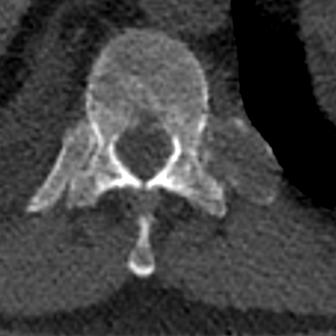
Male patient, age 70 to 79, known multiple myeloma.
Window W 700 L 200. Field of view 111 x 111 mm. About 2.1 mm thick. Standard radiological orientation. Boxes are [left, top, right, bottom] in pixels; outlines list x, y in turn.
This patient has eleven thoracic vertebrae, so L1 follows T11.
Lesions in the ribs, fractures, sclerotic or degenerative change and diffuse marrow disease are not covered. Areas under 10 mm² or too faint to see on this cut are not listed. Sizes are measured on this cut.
Axial CT of the spine, zoomed in, monoenergetic 80 keV image; low-dose, no contrast.
The slice lies in the thoracic spine.
The slice cuts parts of T10 and T11.
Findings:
No lytic lesion was outlined on this cut.